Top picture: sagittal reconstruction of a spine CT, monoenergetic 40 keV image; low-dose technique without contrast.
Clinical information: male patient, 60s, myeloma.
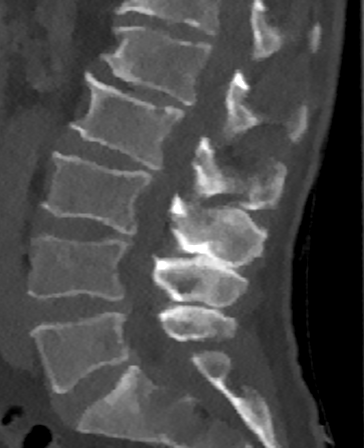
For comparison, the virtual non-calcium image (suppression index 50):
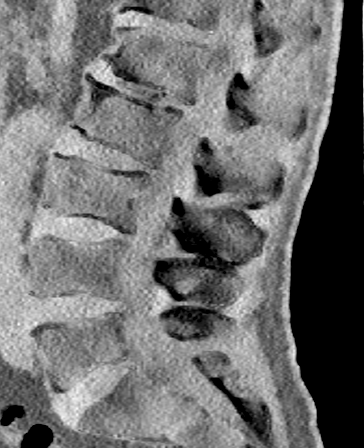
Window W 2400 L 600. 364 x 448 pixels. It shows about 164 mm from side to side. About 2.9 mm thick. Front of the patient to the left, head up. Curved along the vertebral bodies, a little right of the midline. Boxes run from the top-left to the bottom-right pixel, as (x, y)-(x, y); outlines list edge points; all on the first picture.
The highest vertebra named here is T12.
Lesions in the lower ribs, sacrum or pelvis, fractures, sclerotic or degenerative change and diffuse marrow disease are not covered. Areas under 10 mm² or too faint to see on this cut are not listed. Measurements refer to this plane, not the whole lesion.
Levels shown: T12 to L5.
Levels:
T12: (115, 0)-(320, 56); L1: (103, 27)-(307, 140); L2: (72, 74)-(286, 210); L3: (43, 151)-(266, 266); L4: (28, 235)-(247, 306); L5: (31, 306)-(235, 392)
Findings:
10 by 6 mm focal lytic lesion, at (177, 278)-(198, 292).